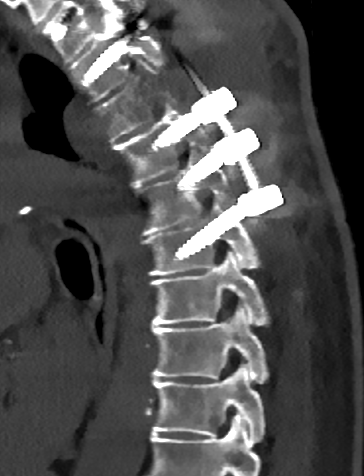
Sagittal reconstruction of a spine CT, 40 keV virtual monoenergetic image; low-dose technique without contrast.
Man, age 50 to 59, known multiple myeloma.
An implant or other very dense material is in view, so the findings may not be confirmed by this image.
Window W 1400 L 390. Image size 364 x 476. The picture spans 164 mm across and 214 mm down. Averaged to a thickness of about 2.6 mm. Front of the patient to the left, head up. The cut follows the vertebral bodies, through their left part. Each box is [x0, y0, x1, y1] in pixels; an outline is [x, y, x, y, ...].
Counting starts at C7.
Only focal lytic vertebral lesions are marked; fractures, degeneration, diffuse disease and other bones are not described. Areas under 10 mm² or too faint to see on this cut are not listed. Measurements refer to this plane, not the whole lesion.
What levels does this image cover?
Vertebrae in view: C7 to T10.
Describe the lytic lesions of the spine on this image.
- 6 x 4 mm osteolytic lesion, at [209, 415, 218, 426].